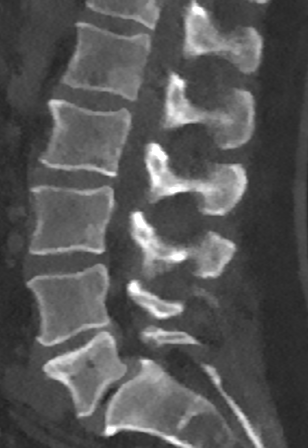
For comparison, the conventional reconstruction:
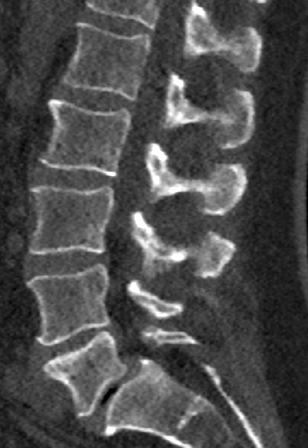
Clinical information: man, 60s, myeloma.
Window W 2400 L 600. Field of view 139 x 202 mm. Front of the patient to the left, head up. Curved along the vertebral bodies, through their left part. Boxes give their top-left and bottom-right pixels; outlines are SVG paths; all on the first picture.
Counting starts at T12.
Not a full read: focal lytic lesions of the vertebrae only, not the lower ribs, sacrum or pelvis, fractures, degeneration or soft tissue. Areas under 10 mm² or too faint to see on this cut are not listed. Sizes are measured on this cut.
First image: sagittal CT reformat of the spine, monoenergetic 40 keV image; low-dose, no contrast.
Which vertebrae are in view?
Vertebrae in view: T12 to L5.
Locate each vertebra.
T12: x1=86 y1=0 x2=260 y2=72
L1: x1=63 y1=23 x2=254 y2=147
L2: x1=40 y1=99 x2=245 y2=213
L3: x1=29 y1=185 x2=234 y2=276
L4: x1=27 y1=264 x2=182 y2=344
L5: x1=44 y1=332 x2=126 y2=416
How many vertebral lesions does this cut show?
One focal osteolytic lesion.
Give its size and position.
- Focal osteolytic lesion, 0.6 x 0.4 cm, at x1=89 y1=72 x2=98 y2=85.